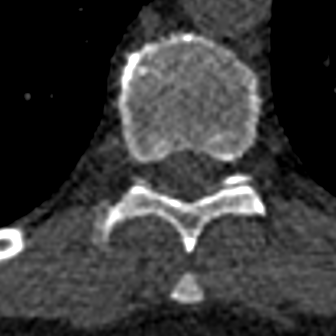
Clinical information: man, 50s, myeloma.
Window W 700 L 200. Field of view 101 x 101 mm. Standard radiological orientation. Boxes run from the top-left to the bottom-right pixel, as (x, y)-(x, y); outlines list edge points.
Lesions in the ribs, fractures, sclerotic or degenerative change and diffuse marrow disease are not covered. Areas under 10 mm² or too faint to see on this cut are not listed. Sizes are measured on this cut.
Axial CT of the spine, zoomed in, conventional image; non-contrast, dual-layer spectral CT.
The slice lies in the thoracic spine.
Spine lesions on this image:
No lytic lesion was outlined on this cut.